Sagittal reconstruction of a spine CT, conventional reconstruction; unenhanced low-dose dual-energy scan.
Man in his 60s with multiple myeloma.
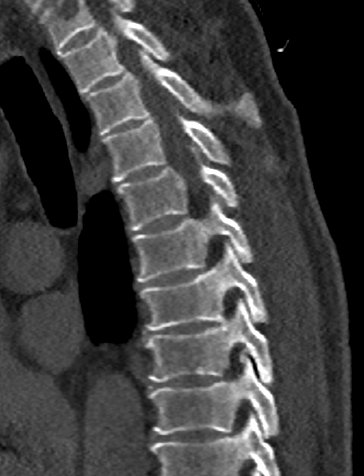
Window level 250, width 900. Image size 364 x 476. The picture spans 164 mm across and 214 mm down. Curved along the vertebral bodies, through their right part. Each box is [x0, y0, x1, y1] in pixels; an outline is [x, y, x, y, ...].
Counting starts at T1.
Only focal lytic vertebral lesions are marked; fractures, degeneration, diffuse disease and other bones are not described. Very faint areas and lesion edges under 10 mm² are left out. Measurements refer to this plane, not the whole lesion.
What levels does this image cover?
Levels shown: T1 to T10.
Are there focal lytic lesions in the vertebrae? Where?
Partly shown focal lytic lesion, at [53, 0, 78, 19].